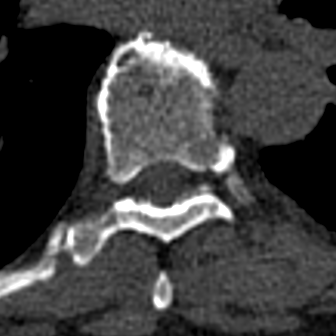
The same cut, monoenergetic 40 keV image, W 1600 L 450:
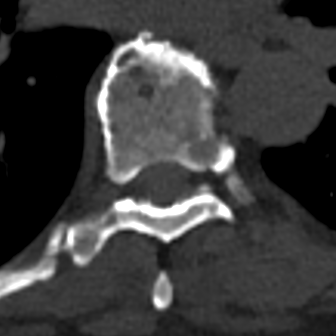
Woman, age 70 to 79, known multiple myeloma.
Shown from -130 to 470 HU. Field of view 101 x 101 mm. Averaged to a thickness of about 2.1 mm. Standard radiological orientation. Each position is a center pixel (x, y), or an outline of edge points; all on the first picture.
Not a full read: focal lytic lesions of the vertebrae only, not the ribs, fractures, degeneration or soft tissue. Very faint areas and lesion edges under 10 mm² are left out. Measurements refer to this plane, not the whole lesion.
First image: axial CT of the spine, zoomed in, monoenergetic 80 keV image; unenhanced low-dose dual-energy scan.
The slice lies in the thoracic spine.
Lesions:
Lytic lesion, 5 x 3 mm, at center (145, 90).
Total: one lytic lesion.